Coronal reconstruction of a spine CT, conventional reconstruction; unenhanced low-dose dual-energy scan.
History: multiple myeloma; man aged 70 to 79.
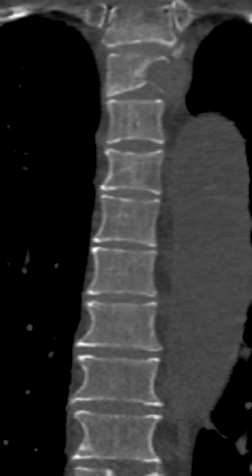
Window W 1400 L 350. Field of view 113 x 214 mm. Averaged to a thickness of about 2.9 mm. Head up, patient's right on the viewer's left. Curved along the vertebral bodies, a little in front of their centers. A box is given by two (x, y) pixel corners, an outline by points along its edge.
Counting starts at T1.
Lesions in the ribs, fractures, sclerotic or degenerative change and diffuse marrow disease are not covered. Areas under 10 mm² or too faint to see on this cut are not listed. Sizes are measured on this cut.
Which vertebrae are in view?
Levels shown: T1 to T10.
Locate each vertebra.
T1: (102, 5)-(177, 47); T2: (104, 53)-(168, 95); T3: (106, 99)-(164, 143); T4: (100, 149)-(164, 193); T5: (93, 196)-(159, 246); T6: (87, 247)-(155, 295); T7: (77, 301)-(160, 350); T8: (71, 354)-(160, 404); T9: (74, 411)-(160, 462); T10: (76, 467)-(161, 475)
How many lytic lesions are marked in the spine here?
Two focal osteolytic lesions.
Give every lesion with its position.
- 8 x 5 mm focal osteolytic lesion, at (143, 10)-(157, 21).
- 11 x 9 mm focal osteolytic lesion, outline (159, 61) (164, 61) (166, 63) (163, 73) (164, 78) (157, 84) (147, 79) (146, 71) (152, 63); mean about 70 HU.